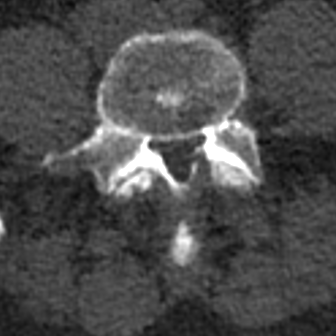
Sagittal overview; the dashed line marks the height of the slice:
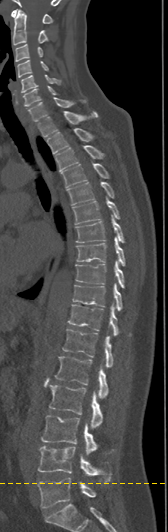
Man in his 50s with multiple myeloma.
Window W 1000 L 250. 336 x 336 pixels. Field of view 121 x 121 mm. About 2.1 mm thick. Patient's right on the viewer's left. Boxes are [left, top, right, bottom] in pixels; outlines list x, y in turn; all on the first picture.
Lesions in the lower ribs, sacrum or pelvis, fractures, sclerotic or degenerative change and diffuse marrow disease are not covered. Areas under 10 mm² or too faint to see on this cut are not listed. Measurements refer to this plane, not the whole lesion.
First image: spine CT, axial close-up, standard (polyenergetic) image; low-dose, no contrast.
Levels in the slice: L4 and L5.
The vertebra's cross-section is at [43, 30, 262, 192].
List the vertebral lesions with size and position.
[{"label": "focal lytic lesion", "size": "14 x 8 mm", "location": "[177, 106, 213, 129]"}]